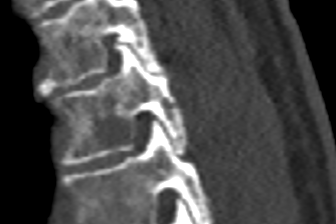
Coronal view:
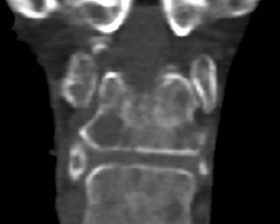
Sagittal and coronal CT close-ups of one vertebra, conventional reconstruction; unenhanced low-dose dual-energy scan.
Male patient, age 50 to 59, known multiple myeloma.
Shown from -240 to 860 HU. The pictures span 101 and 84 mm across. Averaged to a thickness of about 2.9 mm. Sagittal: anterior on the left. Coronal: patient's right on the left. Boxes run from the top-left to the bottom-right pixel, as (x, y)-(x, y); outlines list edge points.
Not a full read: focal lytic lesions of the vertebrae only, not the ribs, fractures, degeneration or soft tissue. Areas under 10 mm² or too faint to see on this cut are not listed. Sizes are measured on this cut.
The pictures show the thoracic spine.
The pictures are centered on T5. Neighbors in view: T3, T4 and T6.
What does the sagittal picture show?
6 mm lytic lesion, at (78, 53)-(92, 71).
12 mm lytic lesion, at (95, 113)-(129, 148); about 60 HU inside.
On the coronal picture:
- 12 mm lytic lesion, at (92, 109)-(130, 145); about 60 HU inside.
- 5 mm lytic lesion, at (174, 92)-(186, 107).
- 7 mm lytic lesion, at (167, 200)-(182, 221).
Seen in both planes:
The lesion at (95, 113)-(129, 148) (sagittal) is the one at (92, 109)-(130, 145) (coronal): 10 mm front to back, 12 mm side to side, 11 mm tall.